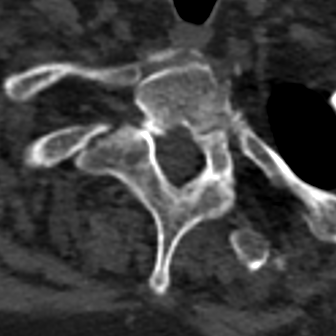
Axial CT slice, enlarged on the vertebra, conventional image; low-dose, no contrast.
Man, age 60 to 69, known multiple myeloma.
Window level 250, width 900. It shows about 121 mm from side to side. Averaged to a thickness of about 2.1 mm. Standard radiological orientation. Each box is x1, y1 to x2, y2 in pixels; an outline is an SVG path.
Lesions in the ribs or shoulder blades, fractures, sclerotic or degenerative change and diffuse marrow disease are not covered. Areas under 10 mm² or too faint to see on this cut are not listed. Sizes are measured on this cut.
Thoracic spine.
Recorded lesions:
| Label | Size on this cut | Position |
|---|---|---|
| focal osteolytic lesion | 6 by 4 mm | x1=126 y1=151 x2=141 y2=164 |